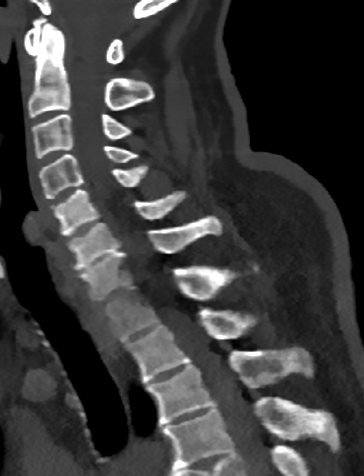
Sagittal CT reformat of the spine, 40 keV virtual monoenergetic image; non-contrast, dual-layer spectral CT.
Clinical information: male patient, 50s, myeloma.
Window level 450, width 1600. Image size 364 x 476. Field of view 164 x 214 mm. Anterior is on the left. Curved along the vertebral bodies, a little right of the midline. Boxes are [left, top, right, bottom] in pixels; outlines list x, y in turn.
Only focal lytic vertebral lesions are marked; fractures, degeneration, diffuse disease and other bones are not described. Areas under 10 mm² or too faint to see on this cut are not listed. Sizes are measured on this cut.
Levels shown: C1 to T5.
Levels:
C1: [25, 18, 123, 63]; C2: [29, 23, 154, 116]; C3: [33, 114, 130, 156]; C4: [40, 147, 137, 196]; C5: [53, 167, 147, 235]; C6: [68, 191, 184, 268]; C7: [81, 216, 221, 300]; T1: [107, 267, 226, 340]; T2: [127, 309, 252, 381]; T3: [148, 347, 312, 423]; T4: [163, 397, 338, 470]; T5: [174, 446, 307, 475]
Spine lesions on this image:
| Label | Size on this cut | Position |
|---|---|---|
| focal lytic lesion | 5 by 4 mm | [48, 179, 56, 188] |
| focal lytic lesion | 9 by 3 mm | [66, 162, 73, 180] |